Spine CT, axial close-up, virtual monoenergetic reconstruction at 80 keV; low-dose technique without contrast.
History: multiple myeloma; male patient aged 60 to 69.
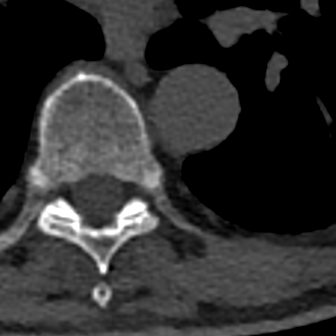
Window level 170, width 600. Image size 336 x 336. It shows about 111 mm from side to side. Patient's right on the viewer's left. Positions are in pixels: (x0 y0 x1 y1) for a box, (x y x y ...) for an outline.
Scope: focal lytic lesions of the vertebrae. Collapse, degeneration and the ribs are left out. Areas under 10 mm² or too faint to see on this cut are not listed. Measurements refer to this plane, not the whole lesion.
The slice lies in the thoracic spine.
The vertebra's cross-section is at (35 72 158 272).
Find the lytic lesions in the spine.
7 x 6 mm osteolytic lesion, at (64 87 81 106).
In all, one osteolytic lesion on this image.